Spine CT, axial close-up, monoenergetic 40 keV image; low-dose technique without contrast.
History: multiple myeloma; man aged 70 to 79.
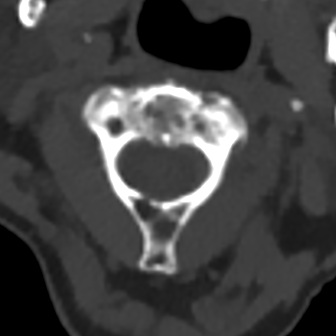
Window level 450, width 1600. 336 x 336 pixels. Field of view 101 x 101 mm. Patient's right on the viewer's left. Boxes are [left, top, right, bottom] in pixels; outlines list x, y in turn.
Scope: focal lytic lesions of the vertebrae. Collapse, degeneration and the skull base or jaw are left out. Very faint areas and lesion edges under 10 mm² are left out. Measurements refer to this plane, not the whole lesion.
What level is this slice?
The slice passes through C2.
Vertebra: [85, 85, 245, 273].
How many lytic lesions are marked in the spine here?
Three osteolytic lesions.
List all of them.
- Osteolytic lesion, 5 mm, at [108, 121, 123, 133].
- Osteolytic lesion, 5 mm, at [138, 202, 152, 214].
- Osteolytic lesion, 6 mm, at [156, 222, 175, 237].